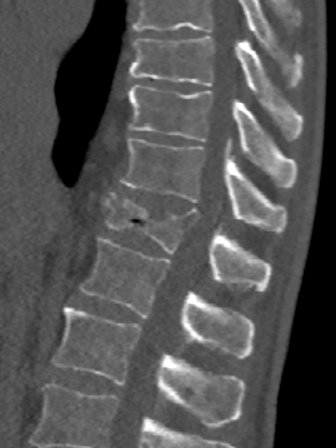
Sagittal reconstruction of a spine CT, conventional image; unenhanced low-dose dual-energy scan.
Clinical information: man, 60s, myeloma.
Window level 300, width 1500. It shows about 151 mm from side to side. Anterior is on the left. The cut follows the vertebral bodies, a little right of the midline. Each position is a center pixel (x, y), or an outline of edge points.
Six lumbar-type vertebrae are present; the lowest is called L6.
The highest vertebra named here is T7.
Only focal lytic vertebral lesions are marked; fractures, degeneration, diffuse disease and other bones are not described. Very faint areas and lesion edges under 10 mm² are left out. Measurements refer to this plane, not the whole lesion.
The image shows T7 to L3.
Spine lesions on this image:
Lytic lesion, 0.6 x 0.4 cm, at center (144, 153). Lytic lesion, 0.8 x 0.5 cm, at center (170, 184). 0.6 x 0.5 cm lytic lesion, at center (59, 437).
Summary: three lytic lesions. Largest: 0.8 x 0.5 cm.